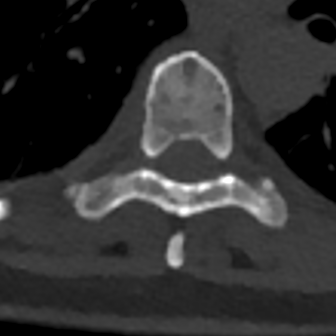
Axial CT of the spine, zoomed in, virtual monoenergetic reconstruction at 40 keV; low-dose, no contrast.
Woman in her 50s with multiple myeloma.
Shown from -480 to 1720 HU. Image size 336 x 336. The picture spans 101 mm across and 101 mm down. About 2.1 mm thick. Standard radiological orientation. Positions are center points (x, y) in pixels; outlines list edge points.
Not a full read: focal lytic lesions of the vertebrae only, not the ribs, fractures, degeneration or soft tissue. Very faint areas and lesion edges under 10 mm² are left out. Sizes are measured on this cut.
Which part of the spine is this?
Thoracic spine.
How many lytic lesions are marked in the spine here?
One osteolytic lesion.
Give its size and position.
- 5 mm osteolytic lesion, at center (190, 68).